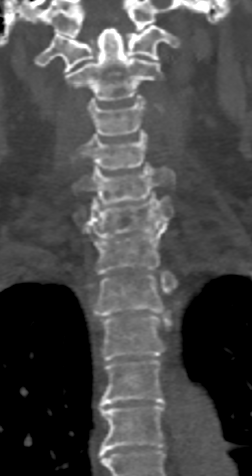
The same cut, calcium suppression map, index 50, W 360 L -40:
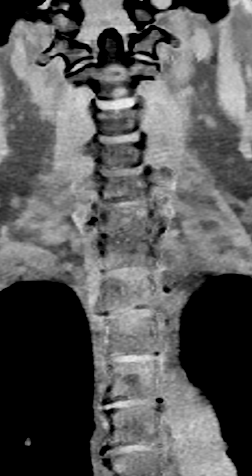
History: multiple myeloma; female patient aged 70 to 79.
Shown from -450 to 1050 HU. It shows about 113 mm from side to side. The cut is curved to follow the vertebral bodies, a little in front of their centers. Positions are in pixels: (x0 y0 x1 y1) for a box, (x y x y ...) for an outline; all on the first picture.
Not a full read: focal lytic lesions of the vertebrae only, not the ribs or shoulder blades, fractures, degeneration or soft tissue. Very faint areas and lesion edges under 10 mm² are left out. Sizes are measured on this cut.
First image: coronal CT reformat of the spine, conventional reconstruction; non-contrast, dual-layer spectral CT.
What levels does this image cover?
Levels shown: C1 to T5.
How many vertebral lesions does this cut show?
Six focal lytic lesions.
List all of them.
- Focal lytic lesion, 6 mm, at (113 88 125 96).
- Focal lytic lesion, 8 mm, at (116 186 131 195).
- Focal lytic lesion, 6 mm, at (119 217 131 225).
- Focal lytic lesion, 6 mm, at (113 371 123 382).
- Focal lytic lesion, 8 mm, at (141 417 155 430).
- Focal lytic lesion, 6 mm, at (115 461 123 472).